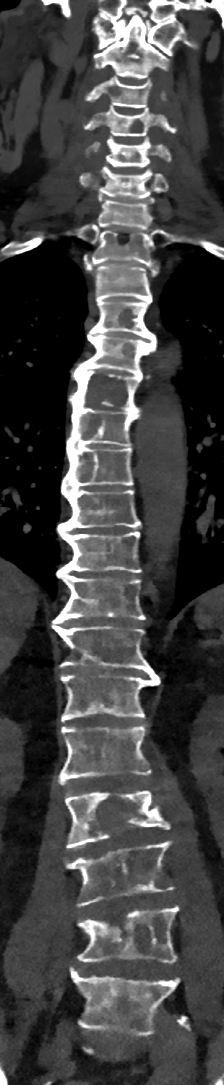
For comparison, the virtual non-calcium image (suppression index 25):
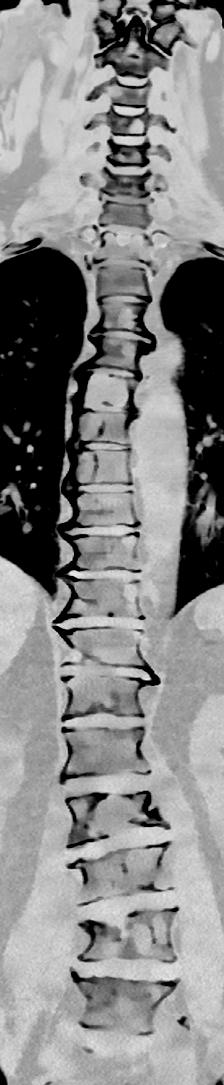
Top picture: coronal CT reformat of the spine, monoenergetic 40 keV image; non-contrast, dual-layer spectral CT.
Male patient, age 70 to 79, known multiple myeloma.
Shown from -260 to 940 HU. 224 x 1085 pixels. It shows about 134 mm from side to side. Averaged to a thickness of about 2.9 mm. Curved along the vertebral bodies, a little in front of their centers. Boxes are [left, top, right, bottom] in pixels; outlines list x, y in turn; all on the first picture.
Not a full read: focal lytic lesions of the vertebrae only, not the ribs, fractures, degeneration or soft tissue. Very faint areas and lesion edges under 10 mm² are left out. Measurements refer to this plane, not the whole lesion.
The image shows C1 to L5.
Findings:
Osteolytic lesion, 12 x 10 mm, at [122, 41, 142, 57]. 8 x 7 mm osteolytic lesion, at [109, 86, 121, 97]. Osteolytic lesion, 11 x 8 mm, at [128, 119, 143, 132]. Osteolytic lesion, 14 x 6 mm, at [117, 152, 140, 162]. 8 x 6 mm osteolytic lesion, at [117, 234, 129, 244]. 13 x 11 mm osteolytic lesion, at [118, 308, 136, 328]. Osteolytic lesion, 16 x 11 mm, at [114, 342, 134, 364]. 28 x 17 mm osteolytic lesion, outline [94, 375, 106, 375, 124, 380, 127, 392, 125, 402, 112, 403, 104, 400, 100, 403, 85, 403, 87, 388]. Osteolytic lesion, 17 x 8 mm, at [83, 414, 101, 439]. Osteolytic lesion, 18 x 8 mm, at [81, 452, 94, 481]. Osteolytic lesion, 15 x 8 mm, at [123, 584, 135, 608]. Osteolytic lesion, 8 x 6 mm, at [70, 650, 81, 660]. Osteolytic lesion, 5 x 4 mm, at [102, 654, 109, 661]. Osteolytic lesion, 6 x 3 mm, at [120, 697, 125, 704]. Osteolytic lesion, 36 x 21 mm, outline [109, 796, 116, 796, 122, 800, 136, 803, 138, 806, 136, 812, 145, 816, 145, 818, 137, 818, 130, 814, 125, 822, 112, 832, 99, 830, 96, 835, 91, 835, 88, 831, 91, 822, 95, 820, 96, 809]. 25 x 15 mm osteolytic lesion, seen as 2 separate areas, of which the first was measured, [125, 848, 158, 877] and [96, 865, 124, 895]. Osteolytic lesion, 9 x 8 mm, at [154, 875, 169, 888]. 14 x 11 mm osteolytic lesion, seen as 2 separate areas, of which the first was measured, [96, 936, 117, 955] and [122, 931, 129, 938]. 19 x 10 mm osteolytic lesion, seen as 2 separate areas, of which the first was measured, [134, 924, 150, 954] and [153, 914, 166, 943]. 10 x 8 mm osteolytic lesion, at [117, 997, 129, 1013]. Osteolytic lesion, 8 x 5 mm, at [151, 989, 160, 1000].
Total: 21 osteolytic lesions. Largest: 36 x 21 mm.